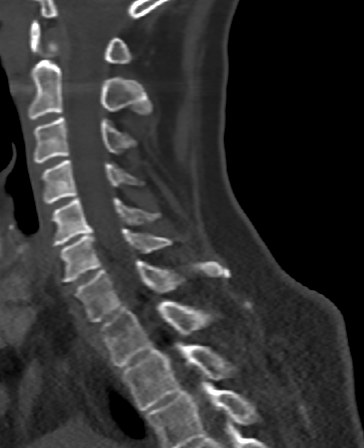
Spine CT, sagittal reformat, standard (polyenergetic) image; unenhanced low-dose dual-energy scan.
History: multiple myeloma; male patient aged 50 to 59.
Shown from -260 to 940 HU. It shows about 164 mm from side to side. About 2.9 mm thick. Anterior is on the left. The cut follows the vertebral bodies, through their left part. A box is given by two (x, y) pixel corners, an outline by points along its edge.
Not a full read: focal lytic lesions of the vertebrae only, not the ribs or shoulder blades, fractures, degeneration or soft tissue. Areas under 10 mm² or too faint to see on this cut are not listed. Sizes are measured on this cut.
Vertebrae in view: C1 to T4.
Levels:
C1: (29, 22)-(130, 63); C2: (27, 60)-(152, 119); C3: (34, 118)-(134, 163); C4: (42, 160)-(139, 203); C5: (53, 198)-(158, 244); C6: (62, 228)-(171, 281); C7: (75, 261)-(230, 321); T1: (101, 301)-(208, 365); T2: (123, 344)-(230, 410); T3: (146, 382)-(254, 447); T4: (194, 424)-(265, 447)
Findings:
Focal osteolytic lesion, 12 x 6 mm, at (108, 315)-(130, 334). Focal osteolytic lesion, 7 x 4 mm, at (166, 430)-(176, 441).
In all, two focal osteolytic lesions on this image. The largest measures 12 x 6 mm.